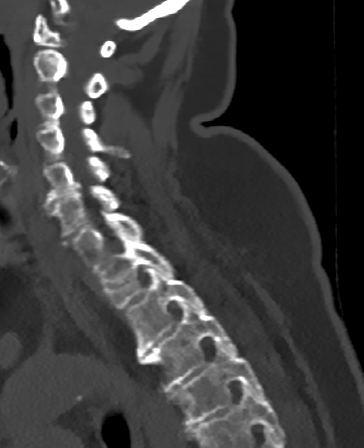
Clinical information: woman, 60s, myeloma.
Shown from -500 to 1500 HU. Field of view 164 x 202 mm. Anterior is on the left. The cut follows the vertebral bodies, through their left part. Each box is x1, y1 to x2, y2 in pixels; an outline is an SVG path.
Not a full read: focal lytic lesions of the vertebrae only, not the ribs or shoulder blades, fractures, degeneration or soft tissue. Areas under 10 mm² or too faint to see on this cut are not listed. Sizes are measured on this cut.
Spine CT, sagittal reformat, monoenergetic 40 keV image; unenhanced low-dose dual-energy scan.
Levels shown: C1 to T5.
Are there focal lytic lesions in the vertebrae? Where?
6 by 4 mm osteolytic lesion, at x1=43 y1=98 x2=54 y2=107. 5 by 4 mm osteolytic lesion, at x1=85 y1=250 x2=95 y2=259. 17 by 12 mm osteolytic lesion, at x1=190 y1=378 x2=217 y2=414.
Total: three osteolytic lesions. Largest: 17 by 12 mm.